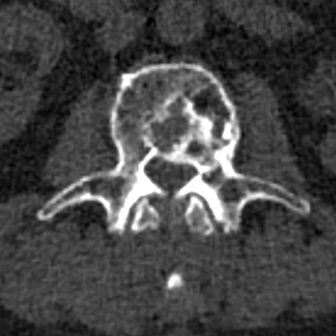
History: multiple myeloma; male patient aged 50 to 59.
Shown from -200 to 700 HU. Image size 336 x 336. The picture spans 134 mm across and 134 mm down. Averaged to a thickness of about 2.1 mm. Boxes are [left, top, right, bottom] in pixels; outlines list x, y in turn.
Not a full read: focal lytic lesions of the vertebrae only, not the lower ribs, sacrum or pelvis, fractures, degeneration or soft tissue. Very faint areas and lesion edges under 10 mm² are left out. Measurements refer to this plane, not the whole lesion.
Spine CT, axial close-up, standard (polyenergetic) image; unenhanced low-dose dual-energy scan.
The slice lies in the lumbar spine.
Recorded lesions:
Focal lytic lesion, 5 mm, at [122, 123, 133, 131]. Focal lytic lesion, 20 mm, seen as 3 separate areas, of which the first was measured, outline [178, 104, 180, 114, 187, 121, 187, 127, 176, 137, 175, 141, 162, 151, 154, 143, 151, 135, 151, 124, 162, 122, 172, 117, 173, 111], outline [201, 91, 211, 91, 228, 113, 228, 116, 223, 120, 218, 135, 215, 133, 215, 123, 217, 121, 215, 112, 209, 108, 202, 112, 195, 106, 195, 97] and [188, 142, 203, 153]. 9 mm focal lytic lesion, seen as 2 separate areas, of which the first was measured, outline [226, 181, 234, 181, 236, 183, 236, 187, 240, 191, 238, 199, 227, 201, 222, 196, 222, 187] and [208, 169, 221, 183].
Total: three focal lytic lesions. Largest: 20 mm.